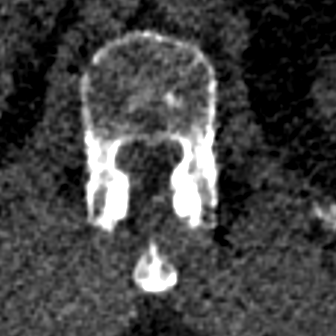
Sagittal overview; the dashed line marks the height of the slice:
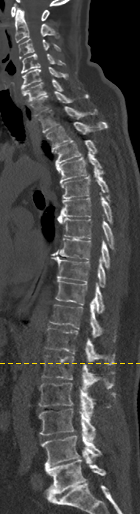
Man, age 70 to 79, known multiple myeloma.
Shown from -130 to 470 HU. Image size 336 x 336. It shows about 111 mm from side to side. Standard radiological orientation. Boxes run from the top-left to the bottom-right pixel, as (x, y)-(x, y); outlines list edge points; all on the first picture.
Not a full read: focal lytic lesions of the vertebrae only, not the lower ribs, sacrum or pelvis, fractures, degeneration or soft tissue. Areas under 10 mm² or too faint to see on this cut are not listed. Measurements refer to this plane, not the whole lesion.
Top picture: axial CT of the spine, zoomed in, standard (polyenergetic) image; non-contrast, dual-layer spectral CT.
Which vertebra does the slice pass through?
The slice cuts parts of T12 and L1.
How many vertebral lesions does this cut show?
One focal lytic lesion.
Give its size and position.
12 by 8 mm focal lytic lesion, at (132, 110)-(166, 133).